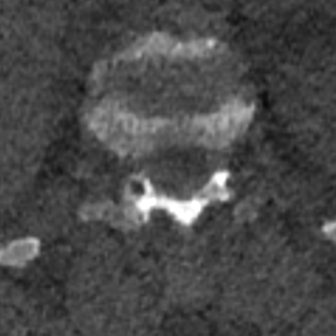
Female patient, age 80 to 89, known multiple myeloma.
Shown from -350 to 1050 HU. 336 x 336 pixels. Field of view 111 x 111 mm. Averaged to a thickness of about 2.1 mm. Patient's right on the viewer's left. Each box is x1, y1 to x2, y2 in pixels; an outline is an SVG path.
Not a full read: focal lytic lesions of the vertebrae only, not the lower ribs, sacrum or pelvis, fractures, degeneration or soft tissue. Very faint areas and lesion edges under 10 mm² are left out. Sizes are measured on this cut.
Axial CT slice, enlarged on the vertebra, conventional reconstruction; non-contrast, dual-layer spectral CT.
The slice lies in the lumbar spine.
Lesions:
No lytic lesion is recorded on this cut.